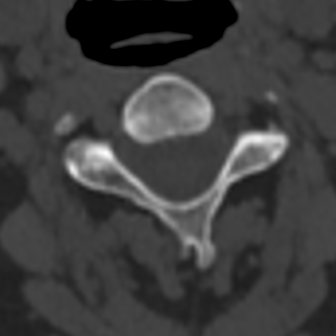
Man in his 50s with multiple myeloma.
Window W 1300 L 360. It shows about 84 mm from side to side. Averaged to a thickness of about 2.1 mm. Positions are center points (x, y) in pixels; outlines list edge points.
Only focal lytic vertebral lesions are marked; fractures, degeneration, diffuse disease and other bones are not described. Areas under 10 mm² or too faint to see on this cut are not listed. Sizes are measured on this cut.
Spine CT, axial close-up, conventional image; unenhanced low-dose dual-energy scan.
The slice lies in the cervical spine.
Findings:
No focal lytic lesion is marked on this image.